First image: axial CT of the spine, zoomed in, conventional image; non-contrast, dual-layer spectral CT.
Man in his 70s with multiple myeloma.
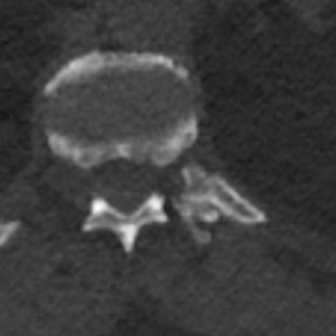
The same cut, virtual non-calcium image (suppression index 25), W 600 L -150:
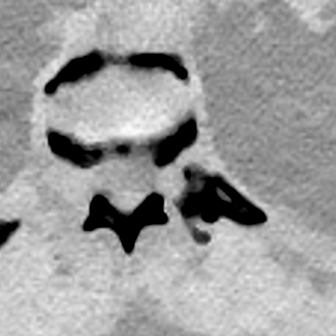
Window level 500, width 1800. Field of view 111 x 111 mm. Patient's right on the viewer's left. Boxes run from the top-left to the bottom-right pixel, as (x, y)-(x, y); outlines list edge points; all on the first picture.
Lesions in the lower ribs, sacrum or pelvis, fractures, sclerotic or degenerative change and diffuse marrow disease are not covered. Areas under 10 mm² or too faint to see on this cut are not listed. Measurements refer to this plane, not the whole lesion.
Thoracic and lumbar spine.
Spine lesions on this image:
No lytic lesion is recorded on this cut.